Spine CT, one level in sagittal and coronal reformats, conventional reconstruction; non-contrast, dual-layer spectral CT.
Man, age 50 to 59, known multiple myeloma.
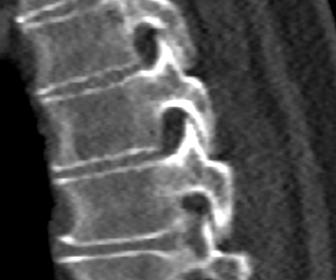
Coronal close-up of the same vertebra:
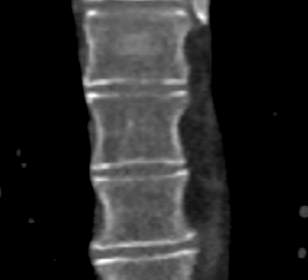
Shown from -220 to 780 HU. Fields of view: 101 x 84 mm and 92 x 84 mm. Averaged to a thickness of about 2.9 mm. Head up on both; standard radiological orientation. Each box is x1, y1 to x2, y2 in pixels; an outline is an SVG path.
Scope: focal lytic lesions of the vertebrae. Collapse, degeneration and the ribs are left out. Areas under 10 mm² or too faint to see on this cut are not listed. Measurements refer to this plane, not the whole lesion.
Thoracic spine.
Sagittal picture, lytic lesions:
4 mm focal lytic lesion, at x1=108 y1=10 x2=120 y2=21.
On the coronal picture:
- 7 mm focal lytic lesion, at x1=102 y1=138 x2=118 y2=161.